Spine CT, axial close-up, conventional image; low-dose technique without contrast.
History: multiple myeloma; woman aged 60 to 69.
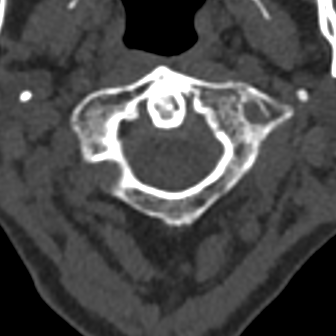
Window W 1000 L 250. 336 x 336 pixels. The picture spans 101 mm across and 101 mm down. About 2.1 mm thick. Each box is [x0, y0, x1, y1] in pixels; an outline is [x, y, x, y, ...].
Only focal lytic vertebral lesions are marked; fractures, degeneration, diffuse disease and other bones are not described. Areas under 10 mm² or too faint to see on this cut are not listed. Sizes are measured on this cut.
Levels in the slice: C1 and C2.
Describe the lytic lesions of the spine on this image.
No focal lytic lesion is marked on this image.